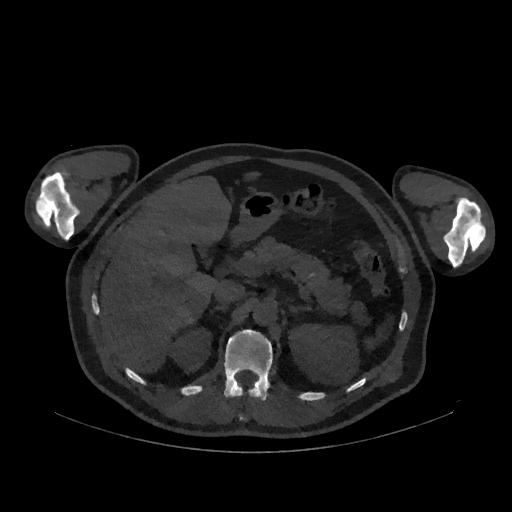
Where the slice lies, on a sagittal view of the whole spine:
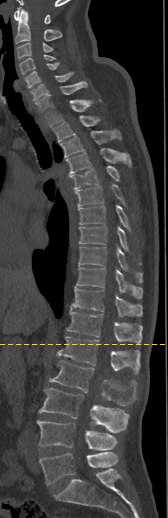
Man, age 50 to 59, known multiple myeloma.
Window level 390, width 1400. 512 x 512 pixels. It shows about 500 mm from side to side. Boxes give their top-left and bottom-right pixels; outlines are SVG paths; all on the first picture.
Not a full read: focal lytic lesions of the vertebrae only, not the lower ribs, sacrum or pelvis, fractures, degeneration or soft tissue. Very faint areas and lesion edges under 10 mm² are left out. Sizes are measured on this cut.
Top picture: CT, axial slice, full field of view, monoenergetic 40 keV image; non-contrast, dual-layer spectral CT.
Levels in the slice: T12 and L1.
Spine lesions on this image:
No focal lytic lesion is marked on this image.